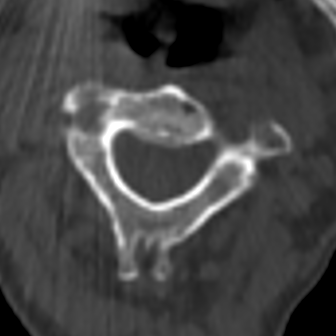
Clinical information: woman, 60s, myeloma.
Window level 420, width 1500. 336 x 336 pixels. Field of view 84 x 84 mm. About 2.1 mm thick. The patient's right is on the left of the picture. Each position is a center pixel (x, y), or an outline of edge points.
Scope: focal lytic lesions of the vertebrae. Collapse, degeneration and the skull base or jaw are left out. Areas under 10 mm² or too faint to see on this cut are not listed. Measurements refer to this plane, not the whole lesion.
Spine CT, axial close-up, conventional reconstruction; unenhanced low-dose dual-energy scan.
The slice passes through C2.
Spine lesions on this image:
No lytic lesion is recorded on this cut.